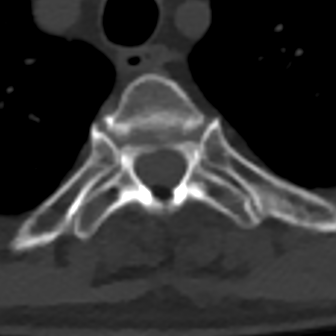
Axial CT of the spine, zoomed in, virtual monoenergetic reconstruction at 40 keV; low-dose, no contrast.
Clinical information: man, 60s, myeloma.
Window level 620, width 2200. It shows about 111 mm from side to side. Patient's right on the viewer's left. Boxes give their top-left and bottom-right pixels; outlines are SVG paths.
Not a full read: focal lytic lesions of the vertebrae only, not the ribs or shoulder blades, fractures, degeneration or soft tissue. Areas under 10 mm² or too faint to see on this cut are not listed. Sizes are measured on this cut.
Thoracic spine.
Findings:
No lytic lesion was outlined on this cut.